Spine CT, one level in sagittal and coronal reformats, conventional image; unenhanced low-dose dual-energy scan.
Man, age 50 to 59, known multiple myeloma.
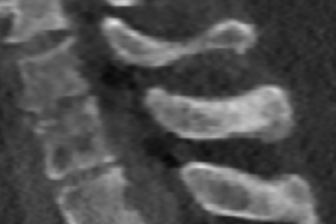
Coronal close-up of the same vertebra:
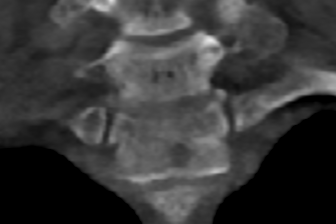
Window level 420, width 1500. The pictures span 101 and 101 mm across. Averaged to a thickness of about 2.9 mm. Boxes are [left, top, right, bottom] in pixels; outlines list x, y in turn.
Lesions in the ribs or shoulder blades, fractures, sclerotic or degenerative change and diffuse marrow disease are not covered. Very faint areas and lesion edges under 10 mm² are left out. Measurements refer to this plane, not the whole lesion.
Region: cervical and thoracic spine.
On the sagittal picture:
- 7 x 5 mm focal lytic lesion, in 2 parts (size of the first), [70, 132, 91, 152] and [53, 146, 68, 167].
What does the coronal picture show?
- 8 x 6 mm focal lytic lesion, at [168, 143, 190, 166].